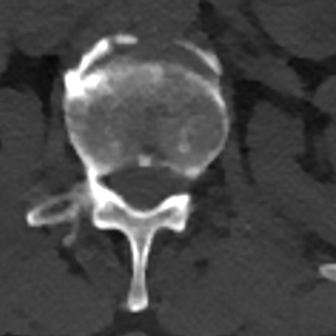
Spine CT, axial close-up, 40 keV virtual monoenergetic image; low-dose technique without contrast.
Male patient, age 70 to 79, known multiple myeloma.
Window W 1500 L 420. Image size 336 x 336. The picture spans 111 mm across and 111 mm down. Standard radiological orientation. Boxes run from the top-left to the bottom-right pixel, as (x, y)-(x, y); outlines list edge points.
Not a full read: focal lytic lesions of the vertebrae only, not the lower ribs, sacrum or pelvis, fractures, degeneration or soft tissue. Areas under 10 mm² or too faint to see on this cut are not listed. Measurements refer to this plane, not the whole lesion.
Lumbar spine.
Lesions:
No lytic lesion was outlined on this cut.